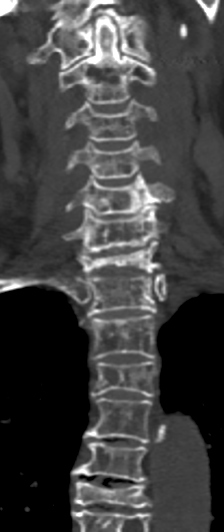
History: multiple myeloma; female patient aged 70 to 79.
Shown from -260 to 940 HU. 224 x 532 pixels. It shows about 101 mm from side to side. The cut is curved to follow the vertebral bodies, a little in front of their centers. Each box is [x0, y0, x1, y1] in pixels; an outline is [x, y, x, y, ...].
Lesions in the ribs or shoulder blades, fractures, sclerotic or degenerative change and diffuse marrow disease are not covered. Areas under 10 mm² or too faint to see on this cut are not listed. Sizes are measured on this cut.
Coronal reconstruction of a spine CT, conventional reconstruction; non-contrast, dual-layer spectral CT.
Vertebrae in view: C1 to T7.
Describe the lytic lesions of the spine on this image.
- 16 x 8 mm focal lytic lesion, at [87, 66, 119, 83]; mean about 40 HU.
- 6 x 4 mm focal lytic lesion, at [119, 164, 130, 172].
- 9 x 7 mm focal lytic lesion, at [111, 192, 129, 208]; mean about 130 HU.
- 11 x 8 mm focal lytic lesion, in 2 parts (size of the first), [107, 224, 131, 240] and [94, 226, 105, 243]; mean about 60 HU.
- 11 x 9 mm focal lytic lesion, in 2 parts (size of the first), [129, 329, 149, 350] and [101, 331, 122, 350]; mean about 60 HU.
- 10 x 6 mm focal lytic lesion, in 2 parts (size of the first), [105, 368, 120, 384] and [139, 381, 148, 389]; mean about 40 HU.
- 14 x 7 mm focal lytic lesion, in 2 parts (size of the first), outline [139, 405, 144, 409, 142, 422, 138, 426, 138, 431, 135, 433, 126, 432, 124, 427, 131, 422, 133, 419, 133, 409] and [110, 408, 120, 429]; mean about 40 HU.
- 10 x 7 mm focal lytic lesion, at [92, 448, 108, 469]; mean about 40 HU.
- Partly shown focal lytic lesion, in 2 parts, [122, 519, 143, 531] and [85, 516, 95, 531]; mean about 0 HU.